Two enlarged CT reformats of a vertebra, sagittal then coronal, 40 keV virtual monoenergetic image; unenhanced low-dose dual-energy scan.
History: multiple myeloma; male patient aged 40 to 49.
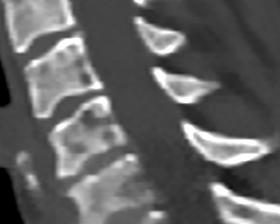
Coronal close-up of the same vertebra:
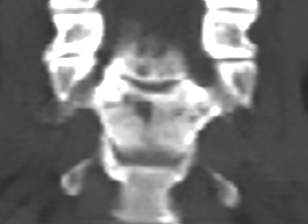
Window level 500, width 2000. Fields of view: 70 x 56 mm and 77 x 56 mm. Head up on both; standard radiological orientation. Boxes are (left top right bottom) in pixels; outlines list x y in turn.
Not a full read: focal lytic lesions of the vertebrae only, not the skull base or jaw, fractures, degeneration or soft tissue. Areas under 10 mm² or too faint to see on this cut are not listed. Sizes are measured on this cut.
Region: cervical spine.
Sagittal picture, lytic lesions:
Focal osteolytic lesion, 5 by 5 mm, at (80 111 101 131).
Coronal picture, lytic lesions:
Focal osteolytic lesion, 8 by 4 mm, outline (126 97 150 103 148 122 124 101).
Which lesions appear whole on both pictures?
Sagittal (80 111 101 131) matches coronal (124 97 150 122); AP 5 mm, transverse 7 mm, craniocaudal 6 mm.